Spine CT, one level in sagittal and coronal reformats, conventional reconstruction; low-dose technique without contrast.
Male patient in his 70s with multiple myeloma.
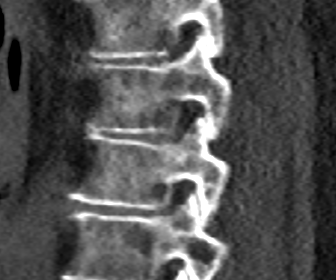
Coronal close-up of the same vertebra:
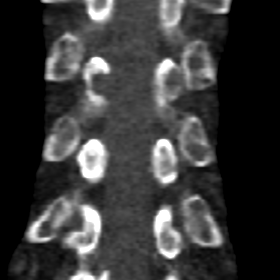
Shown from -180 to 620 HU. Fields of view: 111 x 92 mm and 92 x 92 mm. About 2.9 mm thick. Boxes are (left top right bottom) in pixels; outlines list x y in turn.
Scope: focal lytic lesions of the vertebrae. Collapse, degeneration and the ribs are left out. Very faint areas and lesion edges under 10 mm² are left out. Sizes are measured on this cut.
Thoracic spine.
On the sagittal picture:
- Lytic lesion, 7 mm, at (155 29 171 49).
- Lytic lesion, 14 mm, outline (169 99 174 100 170 111 170 126 156 127 151 123 144 127 140 125 140 118 152 118 155 111).
- Lytic lesion, 8 mm, at (163 70 183 89).
- Lytic lesion, 6 mm, at (149 183 165 198).
- Lytic lesion, 12 mm, outline (135 223 150 233 150 256 145 256 136 246 128 243 128 229).
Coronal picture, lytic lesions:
- Lytic lesion, 8 mm, outline (96 74 107 74 109 77 106 92 103 95 97 94 92 88 92 78).
- Lytic lesion, 6 mm, at (166 70 182 87).
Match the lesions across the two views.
Sagittal (163 70 183 89) matches coronal (166 70 182 87); AP 7 mm, transverse 5 mm, craniocaudal 6 mm.